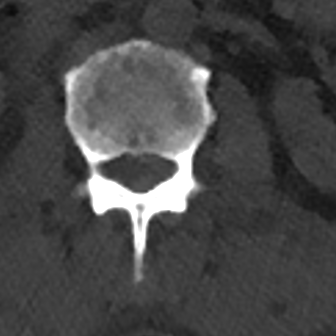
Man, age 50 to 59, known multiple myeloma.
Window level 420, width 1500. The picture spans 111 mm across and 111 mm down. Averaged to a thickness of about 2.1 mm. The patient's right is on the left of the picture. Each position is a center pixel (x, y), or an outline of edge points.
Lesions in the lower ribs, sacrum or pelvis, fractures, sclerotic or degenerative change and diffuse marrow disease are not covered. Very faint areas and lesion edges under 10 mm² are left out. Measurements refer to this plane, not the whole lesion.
Transverse CT image centered on the spine, virtual monoenergetic reconstruction at 40 keV; low-dose, no contrast.
The slice lies in the lumbar spine.
Level: L2.
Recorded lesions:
No lytic lesion was outlined on this cut.